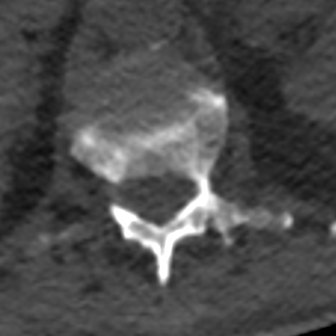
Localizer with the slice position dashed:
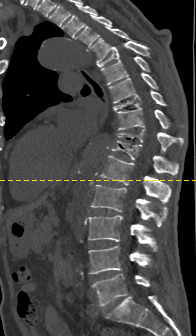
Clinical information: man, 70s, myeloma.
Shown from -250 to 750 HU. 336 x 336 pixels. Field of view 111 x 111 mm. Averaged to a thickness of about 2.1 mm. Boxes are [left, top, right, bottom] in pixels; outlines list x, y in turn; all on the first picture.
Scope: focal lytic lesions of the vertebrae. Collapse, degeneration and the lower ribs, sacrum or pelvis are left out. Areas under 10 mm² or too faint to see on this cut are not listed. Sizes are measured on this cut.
First image: axial CT slice, enlarged on the vertebra, conventional reconstruction; low-dose, no contrast.
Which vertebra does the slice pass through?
This is L1.
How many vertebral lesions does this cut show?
No lytic lesion is recorded on this cut.